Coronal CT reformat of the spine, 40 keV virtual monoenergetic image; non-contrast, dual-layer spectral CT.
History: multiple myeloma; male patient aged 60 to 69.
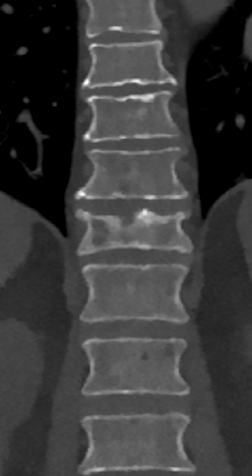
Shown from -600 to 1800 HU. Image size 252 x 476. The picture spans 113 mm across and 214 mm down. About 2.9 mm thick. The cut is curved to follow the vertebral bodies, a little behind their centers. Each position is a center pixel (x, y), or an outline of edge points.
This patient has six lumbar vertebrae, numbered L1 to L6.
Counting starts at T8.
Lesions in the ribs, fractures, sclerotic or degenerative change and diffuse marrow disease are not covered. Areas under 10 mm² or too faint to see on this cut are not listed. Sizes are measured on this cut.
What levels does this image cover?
Levels shown: T8 to L3.
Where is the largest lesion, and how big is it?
8 x 5 mm focal osteolytic lesion, in 2 parts (size of the first), center (99, 226) and center (98, 240).
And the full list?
5 x 4 mm focal osteolytic lesion, at center (124, 188).
8 x 5 mm focal osteolytic lesion, in 2 parts (size of the first), center (99, 226) and center (98, 240).
6 x 3 mm focal osteolytic lesion, at center (169, 352).